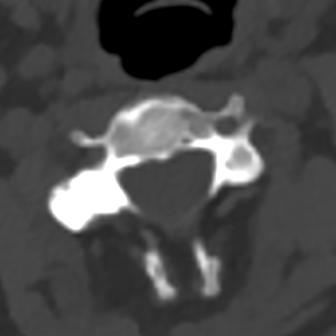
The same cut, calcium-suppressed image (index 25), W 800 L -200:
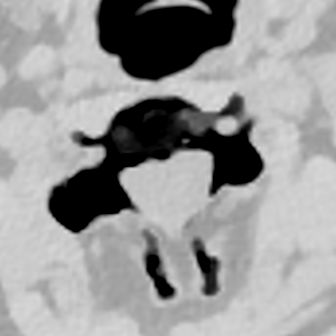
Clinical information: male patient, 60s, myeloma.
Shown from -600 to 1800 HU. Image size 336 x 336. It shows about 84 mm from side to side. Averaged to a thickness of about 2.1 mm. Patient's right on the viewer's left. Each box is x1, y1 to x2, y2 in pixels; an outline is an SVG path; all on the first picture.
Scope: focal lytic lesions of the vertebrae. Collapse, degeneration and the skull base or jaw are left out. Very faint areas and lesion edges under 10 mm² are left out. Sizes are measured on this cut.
First image: axial CT slice, enlarged on the vertebra, monoenergetic 40 keV image; non-contrast, dual-layer spectral CT.
Region: cervical spine.
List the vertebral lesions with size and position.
No lytic lesion is recorded on this cut.